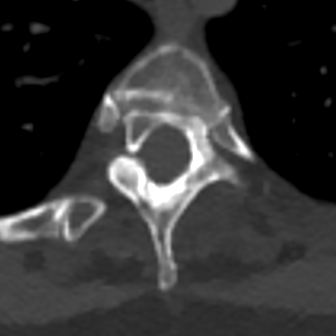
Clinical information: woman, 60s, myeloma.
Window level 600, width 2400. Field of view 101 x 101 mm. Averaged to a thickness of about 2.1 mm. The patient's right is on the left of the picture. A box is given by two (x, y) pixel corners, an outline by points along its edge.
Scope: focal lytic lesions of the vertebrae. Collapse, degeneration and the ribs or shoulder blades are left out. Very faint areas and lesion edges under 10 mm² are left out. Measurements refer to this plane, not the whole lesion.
Axial CT of the spine, zoomed in, 40 keV virtual monoenergetic image; unenhanced low-dose dual-energy scan.
The slice lies in the thoracic spine.
Lesions:
Focal osteolytic lesion, 12 x 5 mm, seen as 2 separate areas, of which the first was measured, outline (158, 57) (162, 67) (157, 75) (150, 77) (140, 86) (130, 86) (130, 78) and outline (175, 53) (201, 72) (201, 86) (191, 86) (189, 75) (178, 70) (174, 63). 6 x 4 mm focal osteolytic lesion, at (132, 119)-(147, 137).
Summary: two focal osteolytic lesions. The largest measures 12 x 5 mm.